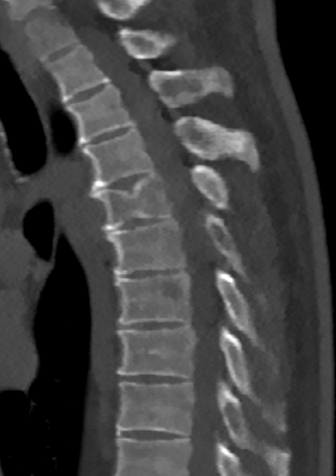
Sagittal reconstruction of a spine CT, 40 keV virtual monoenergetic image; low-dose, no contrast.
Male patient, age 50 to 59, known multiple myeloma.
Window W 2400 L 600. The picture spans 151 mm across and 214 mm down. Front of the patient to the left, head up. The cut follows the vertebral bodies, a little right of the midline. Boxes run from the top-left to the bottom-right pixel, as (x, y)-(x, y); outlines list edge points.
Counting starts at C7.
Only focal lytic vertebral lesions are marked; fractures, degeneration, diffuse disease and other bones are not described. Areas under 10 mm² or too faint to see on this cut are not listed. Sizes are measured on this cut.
Levels shown: C7 to T10.
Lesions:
0.9 x 0.7 cm focal lytic lesion, at (163, 282)-(180, 299).